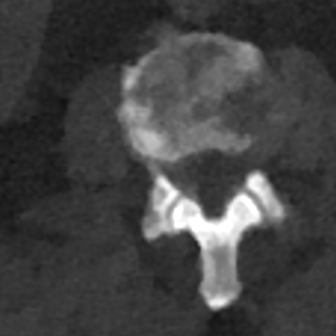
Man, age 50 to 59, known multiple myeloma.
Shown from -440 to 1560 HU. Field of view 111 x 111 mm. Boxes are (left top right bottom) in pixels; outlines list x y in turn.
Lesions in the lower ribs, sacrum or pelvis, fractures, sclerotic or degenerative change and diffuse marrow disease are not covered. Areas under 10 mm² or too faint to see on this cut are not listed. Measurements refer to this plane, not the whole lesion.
Transverse CT image centered on the spine, 40 keV virtual monoenergetic image; unenhanced low-dose dual-energy scan.
Lumbar spine.
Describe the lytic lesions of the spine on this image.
| Label | Size on this cut | Position |
|---|---|---|
| osteolytic lesion | 10 by 4 mm | seen as 2 separate areas, of which the first was measured, (186 46 200 76) and (202 42 215 53) |